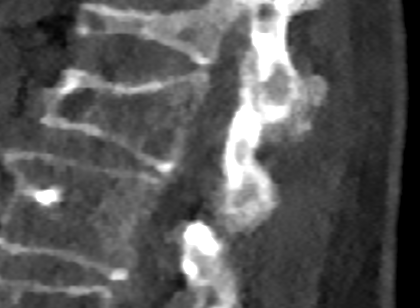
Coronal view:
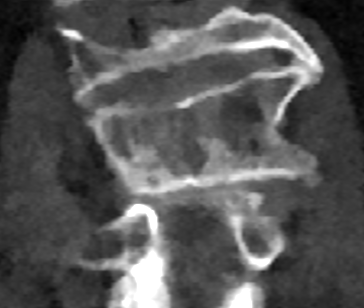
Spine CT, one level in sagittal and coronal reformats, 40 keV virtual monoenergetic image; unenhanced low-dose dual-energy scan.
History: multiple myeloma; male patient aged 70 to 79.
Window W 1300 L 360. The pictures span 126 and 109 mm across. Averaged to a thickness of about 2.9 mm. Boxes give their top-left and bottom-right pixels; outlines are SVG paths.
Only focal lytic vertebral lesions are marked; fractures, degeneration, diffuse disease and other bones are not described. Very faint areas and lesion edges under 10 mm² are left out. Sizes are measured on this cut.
The pictures show the lumbar spine.
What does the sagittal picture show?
- 0.6 x 0.4 cm lytic lesion, at x1=87 y1=14 x2=104 y2=31.
- 0.5 x 0.3 cm lytic lesion, at x1=179 y1=28 x2=195 y2=39.
- 1.2 x 0.8 cm lytic lesion, outline M84 88H90L95 94V99L79 119L72 121L61 115L59 108L63 99L68 94Z.
- 1.0 x 0.7 cm lytic lesion, outline M161 128L171 129L173 139L166 152L157 156L145 150V143Z.
- 2.2 x 0.6 cm lytic lesion, in 2 parts (size of the first), outline M46 228H84L88 232H95L93 237L84 242L94 244L97 248L62 249L23 245L26 234L42 232Z and outline M93 182H113L114 185L101 190L99 206L83 211L70 210L68 207L80 201L83 194L72 184Z.
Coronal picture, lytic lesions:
- 1.0 x 0.5 cm lytic lesion, outline M79 42L91 53L100 67L99 70L90 73L83 69L76 54V44Z.
- 1.1 x 0.4 cm lytic lesion, outline M116 124L120 127L121 139L127 146L129 157L120 154L112 142Z.
- 1.0 x 0.6 cm lytic lesion, outline M184 139L196 143L205 154L201 167L195 170L183 157Z.
- 2.0 x 1.3 cm lytic lesion, in 2 parts (size of the first), outline M249 87L257 99L263 119L251 125L250 133L238 135V149L233 151L229 148L219 125V114L226 97L240 96L243 90Z and x1=248 y1=139 x2=257 y2=153.
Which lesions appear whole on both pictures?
Sagittal x1=145 y1=128 x2=173 y2=156 matches coronal x1=183 y1=139 x2=205 y2=170; AP 8 mm, transverse 7 mm, craniocaudal 9 mm.